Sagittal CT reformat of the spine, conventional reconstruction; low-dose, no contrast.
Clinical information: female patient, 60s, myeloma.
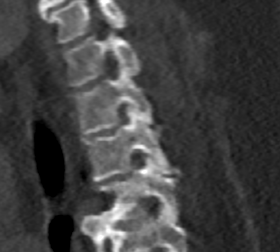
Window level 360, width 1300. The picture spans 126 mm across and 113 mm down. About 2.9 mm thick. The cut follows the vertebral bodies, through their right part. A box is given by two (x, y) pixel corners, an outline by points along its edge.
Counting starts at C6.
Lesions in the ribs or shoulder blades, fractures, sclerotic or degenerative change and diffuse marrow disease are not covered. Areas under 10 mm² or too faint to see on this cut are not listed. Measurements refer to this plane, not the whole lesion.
Vertebrae in view: C6 to T5.
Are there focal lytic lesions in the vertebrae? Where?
No lytic lesion was outlined on this cut.